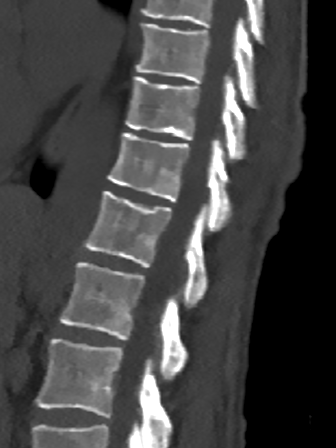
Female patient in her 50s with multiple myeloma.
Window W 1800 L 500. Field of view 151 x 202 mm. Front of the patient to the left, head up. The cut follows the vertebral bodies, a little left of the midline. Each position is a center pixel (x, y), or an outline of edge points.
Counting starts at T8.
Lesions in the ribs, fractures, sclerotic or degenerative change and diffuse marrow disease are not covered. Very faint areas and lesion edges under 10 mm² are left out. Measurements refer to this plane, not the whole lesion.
Sagittal reconstruction of a spine CT, monoenergetic 40 keV image; unenhanced low-dose dual-energy scan.
The image shows T8 to L3.
Spine lesions on this image:
Lytic lesion, 10 mm, at center (149, 110).
Summary: one lytic lesion.